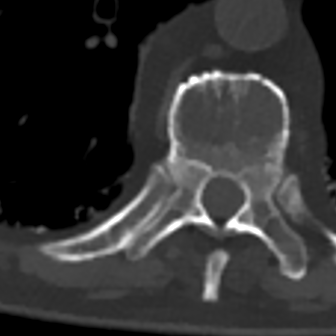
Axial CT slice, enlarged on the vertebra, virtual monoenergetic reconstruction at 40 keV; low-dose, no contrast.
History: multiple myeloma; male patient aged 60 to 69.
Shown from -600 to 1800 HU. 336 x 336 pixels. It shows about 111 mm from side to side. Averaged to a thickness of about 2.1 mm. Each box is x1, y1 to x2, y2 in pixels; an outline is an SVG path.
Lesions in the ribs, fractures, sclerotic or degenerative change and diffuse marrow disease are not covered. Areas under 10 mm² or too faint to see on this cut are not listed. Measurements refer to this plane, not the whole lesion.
Thoracic spine.
The vertebra's cross-section is at x1=126 y1=71 x2=305 y2=277.
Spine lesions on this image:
| Finding | Size | Location |
|---|---|---|
| focal lytic lesion | 35 mm | outline M251 81L266 86L282 105V127L269 141L252 135L239 147L233 141L218 146L189 140L182 133L179 109L191 90L199 95L211 93L219 99L228 84L226 93L238 106L239 123L241 100L247 96Z |
| focal lytic lesion | 6 mm | x1=179 y1=190 x2=189 y2=206 |